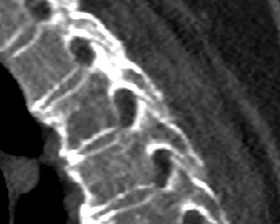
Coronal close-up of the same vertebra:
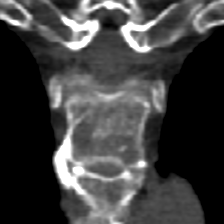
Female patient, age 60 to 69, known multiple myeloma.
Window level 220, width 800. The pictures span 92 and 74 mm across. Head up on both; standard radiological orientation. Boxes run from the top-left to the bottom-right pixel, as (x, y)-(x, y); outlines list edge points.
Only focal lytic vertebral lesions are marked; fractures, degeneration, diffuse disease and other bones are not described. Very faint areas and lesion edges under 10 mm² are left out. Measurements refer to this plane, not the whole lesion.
Two enlarged CT reformats of a vertebra, sagittal then coronal, conventional reconstruction; low-dose, no contrast.
The pictures show the thoracic spine.
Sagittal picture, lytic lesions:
- 11 x 9 mm focal lytic lesion, at (68, 112)-(94, 143); mean about 70 HU.
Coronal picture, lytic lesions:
11 x 6 mm focal lytic lesion, at (73, 124)-(94, 154); mean about 60 HU.
9 x 6 mm focal lytic lesion, at (94, 184)-(120, 203).
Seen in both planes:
Sagittal (68, 112)-(94, 143) matches coronal (73, 124)-(94, 154); AP 9 mm, transverse 7 mm, craniocaudal 10 mm.